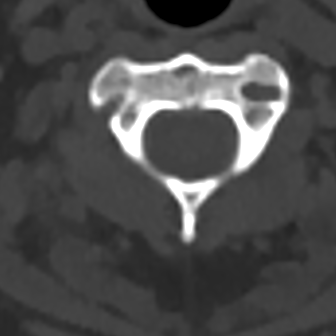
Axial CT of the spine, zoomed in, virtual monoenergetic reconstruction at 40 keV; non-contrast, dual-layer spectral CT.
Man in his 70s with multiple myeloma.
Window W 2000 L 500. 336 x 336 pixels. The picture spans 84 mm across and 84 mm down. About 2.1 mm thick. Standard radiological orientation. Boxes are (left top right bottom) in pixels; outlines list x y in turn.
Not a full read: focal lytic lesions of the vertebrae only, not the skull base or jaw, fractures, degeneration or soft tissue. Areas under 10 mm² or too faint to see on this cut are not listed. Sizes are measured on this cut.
The slice passes through C2.
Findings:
No focal lytic lesion is marked on this image.